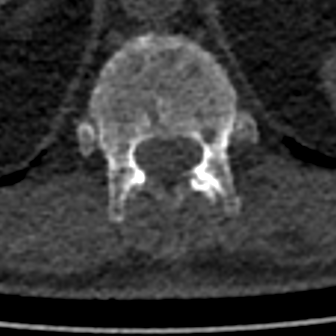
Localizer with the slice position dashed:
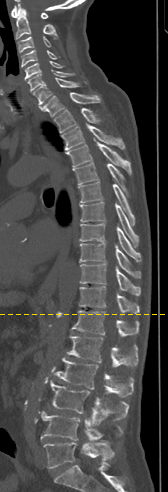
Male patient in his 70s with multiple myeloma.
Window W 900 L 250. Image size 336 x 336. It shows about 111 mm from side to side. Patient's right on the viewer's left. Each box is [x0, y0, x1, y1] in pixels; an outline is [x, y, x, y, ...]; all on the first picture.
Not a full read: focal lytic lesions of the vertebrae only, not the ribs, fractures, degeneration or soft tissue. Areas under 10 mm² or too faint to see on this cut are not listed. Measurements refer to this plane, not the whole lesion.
First image: axial CT of the spine, zoomed in, standard (polyenergetic) image; non-contrast, dual-layer spectral CT.
This is T12.
T12 lies at [91, 34, 241, 222].
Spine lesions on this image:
| Finding | Size | Location |
|---|---|---|
| focal osteolytic lesion | 6 mm | [147, 108, 158, 125] |
| focal osteolytic lesion | 5 mm | [204, 129, 214, 140] |